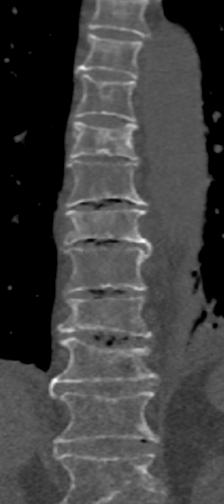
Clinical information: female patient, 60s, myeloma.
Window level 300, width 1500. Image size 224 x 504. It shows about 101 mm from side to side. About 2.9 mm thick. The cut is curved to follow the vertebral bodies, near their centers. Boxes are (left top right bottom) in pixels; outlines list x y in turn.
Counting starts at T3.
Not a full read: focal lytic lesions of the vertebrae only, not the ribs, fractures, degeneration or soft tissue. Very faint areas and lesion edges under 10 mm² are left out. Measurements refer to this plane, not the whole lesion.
Coronal reconstruction of a spine CT, conventional reconstruction; low-dose, no contrast.
Vertebrae in view: T3 to L1.
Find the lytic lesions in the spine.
Lytic lesion, 9 mm, at (126 6 139 23). Lytic lesion, 10 mm, in 2 parts (size of the first), (119 49 132 70) and (94 52 101 64); about 60 HU inside. 7 mm lytic lesion, at (83 136 94 147). 5 mm lytic lesion, at (116 213 126 220). 16 mm lytic lesion, at (109 255 135 283); about 70 HU inside. 8 mm lytic lesion, at (118 359 135 377); about 10 HU inside. Lytic lesion, partly shown, at (70 490 97 503); about 0 HU inside.
Summary: seven lytic lesions.